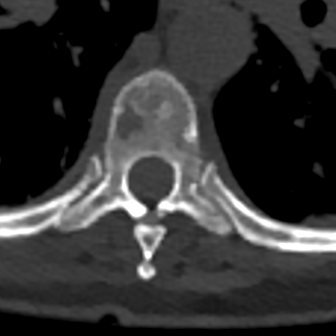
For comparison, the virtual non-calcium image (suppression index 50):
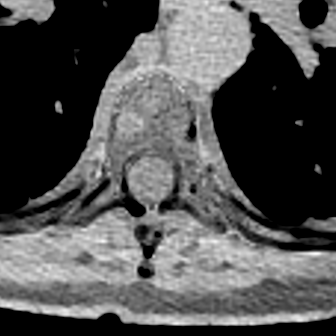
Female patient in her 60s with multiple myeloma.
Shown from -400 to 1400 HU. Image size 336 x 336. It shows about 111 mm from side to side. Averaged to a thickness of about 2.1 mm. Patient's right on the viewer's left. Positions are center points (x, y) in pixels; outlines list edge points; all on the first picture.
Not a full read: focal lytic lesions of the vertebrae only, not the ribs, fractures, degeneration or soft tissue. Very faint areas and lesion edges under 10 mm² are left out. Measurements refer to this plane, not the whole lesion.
First image: axial CT of the spine, zoomed in, virtual monoenergetic reconstruction at 40 keV; low-dose technique without contrast.
Thoracic spine.
Recorded lesions:
| Label | Size on this cut | Position |
|---|---|---|
| osteolytic lesion | 1.1 x 0.8 cm | outline (126, 105) (142, 117) (142, 128) (132, 130) (126, 138) (120, 138) (116, 125) |